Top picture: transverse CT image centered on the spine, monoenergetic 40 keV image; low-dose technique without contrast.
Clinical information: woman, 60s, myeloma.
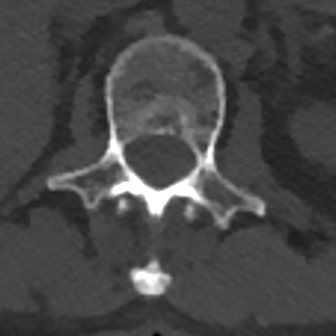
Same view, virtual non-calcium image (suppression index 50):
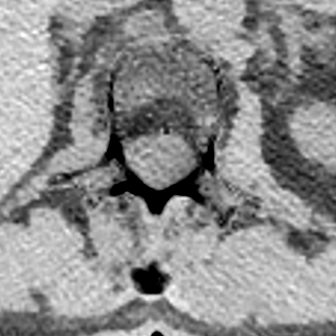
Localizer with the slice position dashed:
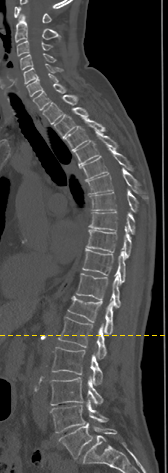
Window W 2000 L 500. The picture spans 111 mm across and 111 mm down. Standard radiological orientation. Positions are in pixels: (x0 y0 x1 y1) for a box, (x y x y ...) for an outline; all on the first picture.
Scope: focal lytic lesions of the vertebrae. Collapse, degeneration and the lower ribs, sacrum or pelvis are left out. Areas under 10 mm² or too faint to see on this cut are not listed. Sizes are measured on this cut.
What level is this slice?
Levels in the slice: T12 and L1.
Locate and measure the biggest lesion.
Lytic lesion, 13 x 8 mm, outline (145 78 159 88 151 100 141 98 136 101 131 92 125 98 122 96 124 90 129 90 133 84).
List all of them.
Lytic lesion, 13 x 8 mm, outline (145 78 159 88 151 100 141 98 136 101 131 92 125 98 122 96 124 90 129 90 133 84).
Lytic lesion, 10 x 7 mm, at (190 61 213 89).
Lytic lesion, 7 x 5 mm, at (196 111 216 125).